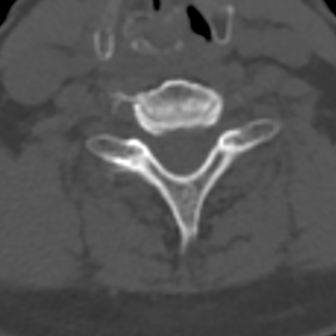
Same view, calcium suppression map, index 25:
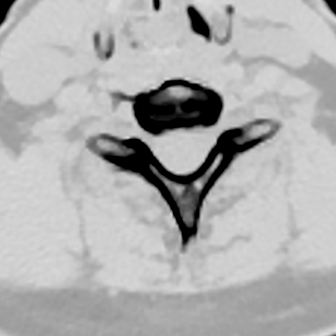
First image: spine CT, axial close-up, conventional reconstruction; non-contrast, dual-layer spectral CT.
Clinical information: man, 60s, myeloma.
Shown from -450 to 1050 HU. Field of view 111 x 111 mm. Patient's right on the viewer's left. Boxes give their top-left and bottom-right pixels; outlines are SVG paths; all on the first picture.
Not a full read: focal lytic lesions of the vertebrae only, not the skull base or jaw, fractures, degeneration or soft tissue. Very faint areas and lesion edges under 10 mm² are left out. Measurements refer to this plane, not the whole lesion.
Region: cervical spine.
The slice cuts parts of C6 and C7.
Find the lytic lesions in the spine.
No focal lytic lesion is marked on this image.